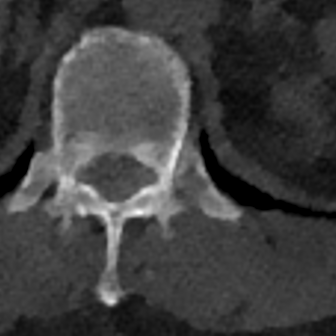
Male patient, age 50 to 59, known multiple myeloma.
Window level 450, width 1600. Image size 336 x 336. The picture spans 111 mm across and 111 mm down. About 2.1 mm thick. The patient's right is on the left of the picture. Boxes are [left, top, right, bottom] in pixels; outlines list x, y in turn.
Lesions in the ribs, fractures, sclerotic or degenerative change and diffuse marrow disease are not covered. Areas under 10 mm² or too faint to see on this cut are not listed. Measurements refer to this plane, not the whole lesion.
Axial CT of the spine, zoomed in, 40 keV virtual monoenergetic image; unenhanced low-dose dual-energy scan.
The slice lies in the thoracic spine.
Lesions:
No focal lytic lesion is marked on this image.